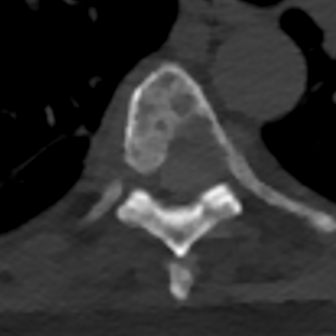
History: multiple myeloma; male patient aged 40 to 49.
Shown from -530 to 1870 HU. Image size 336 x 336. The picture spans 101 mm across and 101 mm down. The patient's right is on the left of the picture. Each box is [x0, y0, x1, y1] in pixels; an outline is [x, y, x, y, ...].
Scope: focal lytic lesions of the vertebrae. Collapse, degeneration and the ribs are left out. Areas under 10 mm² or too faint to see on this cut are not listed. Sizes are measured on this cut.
Transverse CT image centered on the spine, 40 keV virtual monoenergetic image; low-dose technique without contrast.
The slice lies in the thoracic spine.
The slice cuts parts of T5, T6 and T7.
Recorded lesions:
0.9 x 0.5 cm osteolytic lesion, at [138, 101, 153, 129]. 0.5 x 0.3 cm osteolytic lesion, at [161, 73, 175, 87]. Osteolytic lesion, 1.5 x 1.2 cm, seen as 2 separate areas, of which the first was measured, [168, 114, 218, 152] and [171, 95, 192, 113].
Summary: three osteolytic lesions. The largest measures 1.5 x 1.2 cm.